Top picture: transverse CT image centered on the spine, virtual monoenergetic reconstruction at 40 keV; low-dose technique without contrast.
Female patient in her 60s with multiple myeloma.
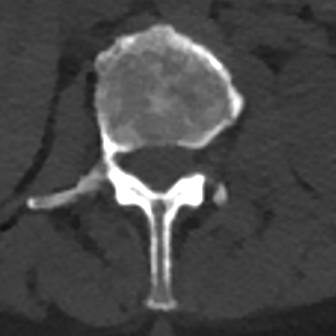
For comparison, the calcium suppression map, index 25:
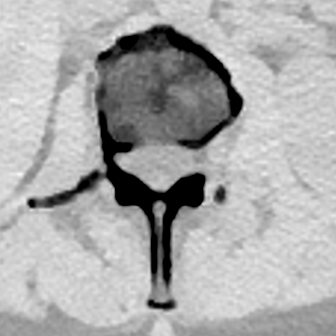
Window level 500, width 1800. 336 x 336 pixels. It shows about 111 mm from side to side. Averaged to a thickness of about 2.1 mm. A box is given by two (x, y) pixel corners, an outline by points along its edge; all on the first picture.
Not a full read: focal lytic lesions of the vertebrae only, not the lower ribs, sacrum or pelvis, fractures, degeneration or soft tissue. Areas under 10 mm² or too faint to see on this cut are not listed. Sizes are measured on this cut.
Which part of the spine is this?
The slice lies in the lumbar spine.
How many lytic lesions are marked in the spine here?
No lytic lesion was outlined on this cut.